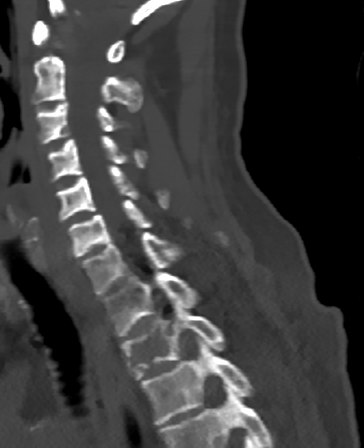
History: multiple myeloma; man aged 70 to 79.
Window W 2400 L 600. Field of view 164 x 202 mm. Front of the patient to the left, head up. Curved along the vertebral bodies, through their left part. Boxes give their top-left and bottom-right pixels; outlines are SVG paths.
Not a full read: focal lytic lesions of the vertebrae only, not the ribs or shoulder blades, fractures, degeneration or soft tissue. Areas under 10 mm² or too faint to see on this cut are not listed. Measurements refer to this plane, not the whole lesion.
Sagittal reconstruction of a spine CT, monoenergetic 40 keV image; low-dose, no contrast.
Levels shown: C1 to T4.
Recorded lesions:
- Focal lytic lesion, 19 x 12 mm, at x1=132 y1=330 x2=168 y2=363.